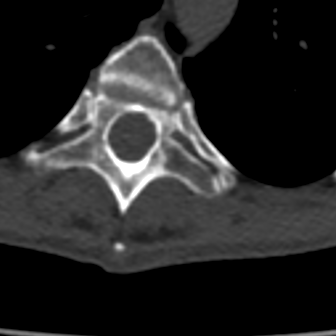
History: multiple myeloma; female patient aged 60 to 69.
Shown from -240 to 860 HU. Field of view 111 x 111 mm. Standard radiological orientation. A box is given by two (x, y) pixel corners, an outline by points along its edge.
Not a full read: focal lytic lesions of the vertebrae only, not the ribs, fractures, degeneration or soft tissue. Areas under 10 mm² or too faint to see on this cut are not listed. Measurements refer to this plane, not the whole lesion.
Axial CT of the spine, zoomed in, conventional image; low-dose, no contrast.
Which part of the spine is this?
Region: thoracic spine.
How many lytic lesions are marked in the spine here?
No lytic lesion was outlined on this cut.